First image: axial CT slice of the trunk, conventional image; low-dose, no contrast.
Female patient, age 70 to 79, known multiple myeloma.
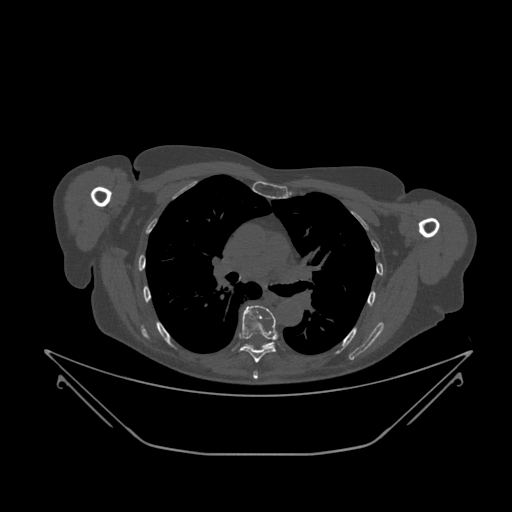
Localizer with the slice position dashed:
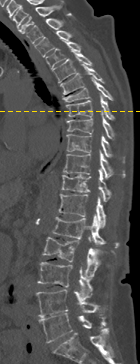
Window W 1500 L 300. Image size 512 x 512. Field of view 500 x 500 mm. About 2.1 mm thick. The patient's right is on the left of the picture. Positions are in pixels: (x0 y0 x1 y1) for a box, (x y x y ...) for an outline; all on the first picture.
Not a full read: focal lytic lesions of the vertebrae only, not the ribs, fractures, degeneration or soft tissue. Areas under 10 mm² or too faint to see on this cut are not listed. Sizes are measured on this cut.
The slice cuts parts of T6 and T7.
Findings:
27 x 14 mm osteolytic lesion, at (257 308 272 331); attenuation near 10 HU.
Summary: one osteolytic lesion.